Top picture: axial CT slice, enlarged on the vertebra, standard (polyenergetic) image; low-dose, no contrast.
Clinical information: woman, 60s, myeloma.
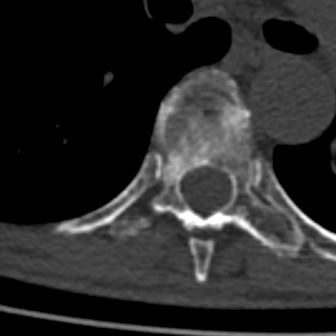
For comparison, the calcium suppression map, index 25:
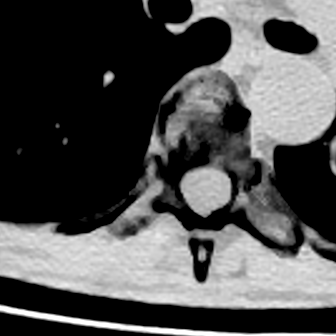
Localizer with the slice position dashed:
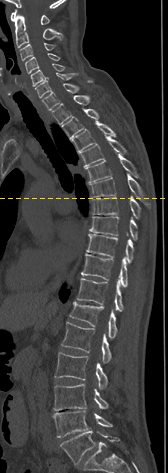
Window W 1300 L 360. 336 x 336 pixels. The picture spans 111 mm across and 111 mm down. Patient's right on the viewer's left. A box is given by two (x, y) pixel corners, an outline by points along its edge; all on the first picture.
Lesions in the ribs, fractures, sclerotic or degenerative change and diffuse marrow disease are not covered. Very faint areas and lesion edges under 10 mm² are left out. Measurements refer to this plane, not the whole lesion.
The slice cuts parts of T6 and T7.
Vertebra: (116, 105)-(300, 255).
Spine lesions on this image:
No focal lytic lesion is marked on this image.